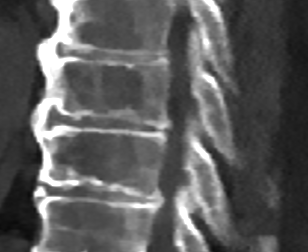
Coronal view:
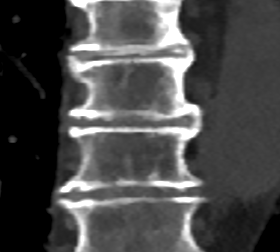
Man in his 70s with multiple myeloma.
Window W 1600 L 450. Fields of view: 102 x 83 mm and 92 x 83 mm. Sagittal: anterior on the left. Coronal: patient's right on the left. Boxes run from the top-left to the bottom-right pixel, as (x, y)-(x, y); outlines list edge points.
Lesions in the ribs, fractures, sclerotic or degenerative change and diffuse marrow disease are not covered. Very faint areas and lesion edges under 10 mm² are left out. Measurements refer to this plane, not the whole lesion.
Spine CT, one level in sagittal and coronal reformats, 40 keV virtual monoenergetic image; low-dose technique without contrast.
The pictures show the thoracic spine.
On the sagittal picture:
- 14 x 12 mm focal osteolytic lesion, in 2 parts (size of the first), (105, 70)-(142, 106) and outline (66, 65) (77, 68) (81, 77) (88, 77) (92, 85) (89, 87) (78, 81) (74, 86) (70, 86) (64, 72).
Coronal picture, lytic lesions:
- 4 x 3 mm focal osteolytic lesion, at (113, 67)-(121, 79).
- 15 x 10 mm focal osteolytic lesion, at (125, 65)-(162, 106).
- 7 x 2 mm focal osteolytic lesion, at (131, 148)-(152, 156).
- 11 x 7 mm focal osteolytic lesion, at (91, 212)-(124, 233).